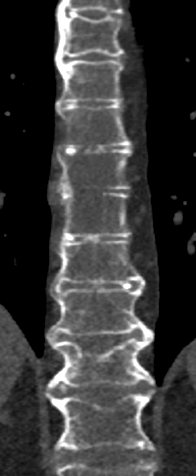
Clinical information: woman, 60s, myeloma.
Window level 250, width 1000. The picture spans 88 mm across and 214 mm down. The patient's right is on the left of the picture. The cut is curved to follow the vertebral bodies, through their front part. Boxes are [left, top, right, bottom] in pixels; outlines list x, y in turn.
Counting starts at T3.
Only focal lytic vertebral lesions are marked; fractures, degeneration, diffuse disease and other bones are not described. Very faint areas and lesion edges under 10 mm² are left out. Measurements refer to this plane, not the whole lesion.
Coronal CT reformat of the spine, standard (polyenergetic) image; low-dose technique without contrast.
Vertebrae in view: T3 to L1.
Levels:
T3: [58, 0, 121, 13]; T4: [55, 14, 123, 59]; T5: [57, 60, 123, 103]; T6: [59, 105, 129, 150]; T7: [59, 150, 129, 196]; T8: [63, 193, 129, 237]; T9: [55, 241, 140, 291]; T10: [50, 279, 151, 335]; T11: [48, 334, 152, 388]; T12: [48, 396, 152, 449]; L1: [57, 464, 156, 475]
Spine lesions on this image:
[{"label": "lytic lesion", "size": "partly visible", "location": "[104, 0, 117, 8]"},
{"label": "lytic lesion", "size": "20 mm", "location": "[71, 23, 112, 50]"},
{"label": "lytic lesion", "size": "24 mm", "location": "seen as 2 separate areas, of which the first was measured, outline [107, 153, 116, 154, 115, 181, 112, 184, 75, 186, 71, 183, 67, 171, 75, 155] and [71, 197, 104, 232]"},
{"label": "lytic lesion", "size": "20 mm", "location": "[69, 245, 110, 276]"},
{"label": "lytic lesion", "size": "23 mm", "location": "[71, 294, 120, 328]"}]